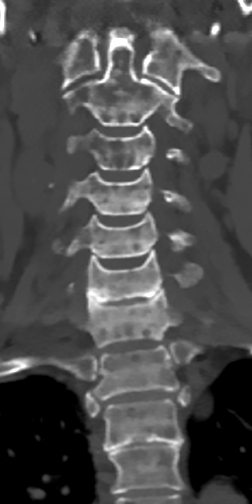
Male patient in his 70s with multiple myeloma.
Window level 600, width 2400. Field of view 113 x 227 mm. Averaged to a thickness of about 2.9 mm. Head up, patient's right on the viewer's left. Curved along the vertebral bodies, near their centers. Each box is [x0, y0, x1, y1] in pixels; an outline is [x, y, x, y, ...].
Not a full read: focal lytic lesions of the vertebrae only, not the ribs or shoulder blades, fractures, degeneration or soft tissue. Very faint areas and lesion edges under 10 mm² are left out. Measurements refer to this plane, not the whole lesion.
Coronal CT reformat of the spine, monoenergetic 40 keV image; unenhanced low-dose dual-energy scan.
Levels shown: C1 to T4.
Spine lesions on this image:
- 4 x 4 mm lytic lesion, at [77, 91, 85, 99].
- 23 x 16 mm lytic lesion, outline [125, 66, 126, 69, 124, 73, 129, 80, 129, 84, 138, 83, 145, 86, 148, 89, 148, 97, 141, 97, 139, 90, 129, 92, 119, 87, 111, 92, 117, 99, 108, 105, 105, 98, 99, 93, 99, 87, 102, 86, 106, 88, 116, 85, 118, 83, 117, 76, 123, 73].
- 20 x 11 mm lytic lesion, outline [95, 138, 99, 138, 105, 142, 122, 142, 124, 144, 122, 149, 124, 152, 133, 157, 131, 163, 128, 164, 127, 160, 124, 159, 122, 165, 117, 167, 110, 159, 117, 153, 110, 148, 107, 149, 107, 159, 102, 159, 103, 155, 93, 147].
- 5 x 4 mm lytic lesion, at [166, 428, 176, 437].
- 7 x 6 mm lytic lesion, at [158, 453, 172, 465].